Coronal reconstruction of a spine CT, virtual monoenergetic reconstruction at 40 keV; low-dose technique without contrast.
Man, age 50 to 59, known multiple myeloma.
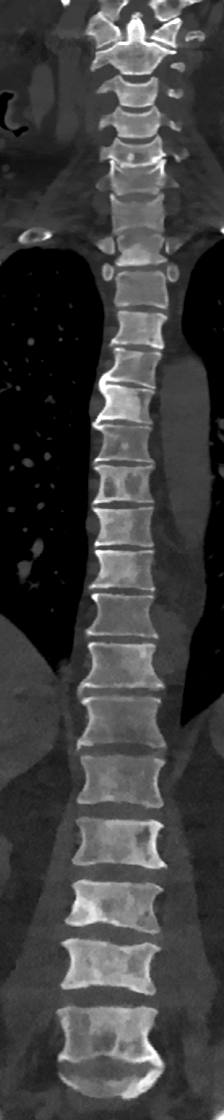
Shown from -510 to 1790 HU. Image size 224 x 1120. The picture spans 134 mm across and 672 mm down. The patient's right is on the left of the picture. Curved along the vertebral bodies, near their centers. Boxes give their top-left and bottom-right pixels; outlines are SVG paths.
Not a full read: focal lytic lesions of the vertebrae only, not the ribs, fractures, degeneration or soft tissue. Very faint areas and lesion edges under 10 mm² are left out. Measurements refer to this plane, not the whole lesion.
The image shows C1 to L5.
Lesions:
Focal lytic lesion, 6 x 4 mm, at x1=135 y1=153 x2=143 y2=159.
Focal lytic lesion, 7 x 5 mm, at x1=121 y1=236 x2=132 y2=244.
Focal lytic lesion, 5 x 3 mm, at x1=138 y1=394 x2=143 y2=401.
Focal lytic lesion, 11 x 6 mm, at x1=106 y1=442 x2=120 y2=456.
Focal lytic lesion, 9 x 6 mm, at x1=104 y1=482 x2=114 y2=496.
Focal lytic lesion, 20 x 8 mm, at x1=114 y1=729 x2=146 y2=741.
Focal lytic lesion, 11 x 7 mm, at x1=136 y1=827 x2=148 y2=842.
Focal lytic lesion, 15 x 10 mm, at x1=94 y1=1033 x2=115 y2=1050.